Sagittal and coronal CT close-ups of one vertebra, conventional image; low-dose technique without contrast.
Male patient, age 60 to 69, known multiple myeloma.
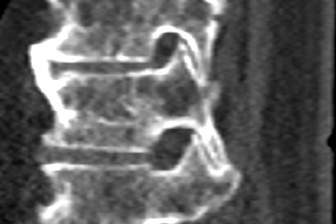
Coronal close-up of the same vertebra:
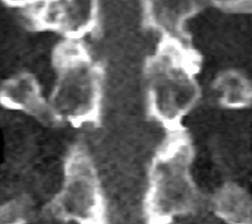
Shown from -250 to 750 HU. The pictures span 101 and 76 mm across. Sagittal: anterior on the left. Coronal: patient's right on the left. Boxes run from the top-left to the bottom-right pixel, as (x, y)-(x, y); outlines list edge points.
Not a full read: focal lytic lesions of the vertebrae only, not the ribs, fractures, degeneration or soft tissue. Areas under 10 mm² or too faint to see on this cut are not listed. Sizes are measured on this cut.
Thoracic spine.
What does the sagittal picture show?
Focal lytic lesion, 4 x 3 mm, at (81, 87)-(95, 98).
Focal lytic lesion, 12 x 7 mm, at (165, 81)-(196, 116).
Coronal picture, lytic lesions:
Focal lytic lesion, 10 x 8 mm, at (55, 86)-(86, 114).
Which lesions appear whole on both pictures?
The lesion at (165, 81)-(196, 116) (sagittal) is the one at (55, 86)-(86, 114) (coronal): 9 mm front to back, 9 mm side to side, 11 mm tall.